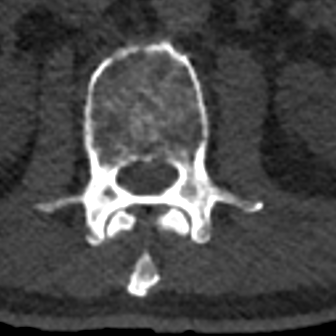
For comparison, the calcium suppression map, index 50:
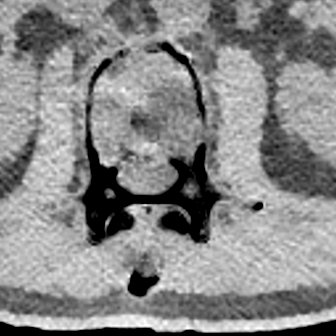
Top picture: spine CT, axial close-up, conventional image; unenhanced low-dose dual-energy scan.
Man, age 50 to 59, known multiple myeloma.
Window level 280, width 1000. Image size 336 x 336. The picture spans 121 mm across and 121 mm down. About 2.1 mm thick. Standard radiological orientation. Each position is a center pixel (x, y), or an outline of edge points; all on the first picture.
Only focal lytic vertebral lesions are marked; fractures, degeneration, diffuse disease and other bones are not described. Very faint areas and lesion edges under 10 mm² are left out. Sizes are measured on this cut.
The slice lies in the lumbar spine.
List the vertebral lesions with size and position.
23 x 16 mm focal osteolytic lesion, seen as 5 separate areas, of which the first was measured, outline (121, 61) (127, 65) (127, 77) (135, 90) (147, 95) (153, 101) (152, 110) (145, 110) (142, 102) (133, 105) (124, 102) (110, 89) (102, 92) (97, 101) (94, 96) (97, 82) (109, 67), outline (97, 106) (116, 114) (122, 123) (121, 131) (114, 138) (116, 154) (110, 160) (99, 159) (101, 148) (94, 141) (96, 122) (91, 117) (91, 112), outline (187, 114) (197, 114) (201, 123) (201, 138) (193, 152) (192, 160) (189, 159) (189, 152) (184, 147) (177, 145) (172, 147) (162, 134) (166, 127) (173, 122) (182, 121), outline (158, 56) (166, 56) (172, 67) (163, 78) (154, 82) (152, 80) (153, 61) and center (183, 77); about 90 HU inside. 12 x 5 mm focal osteolytic lesion, outline (127, 140) (144, 140) (148, 143) (159, 141) (160, 144) (156, 147) (155, 152) (144, 154) (137, 152) (134, 145) (128, 146); about 60 HU inside.
In all, two focal osteolytic lesions on this image. Largest: 23 x 16 mm.